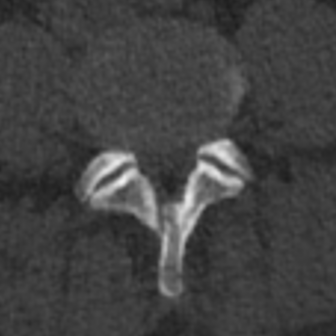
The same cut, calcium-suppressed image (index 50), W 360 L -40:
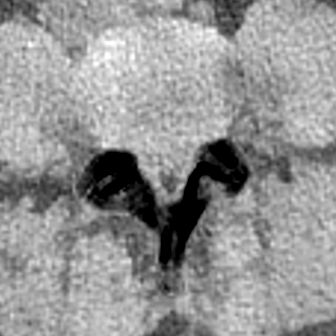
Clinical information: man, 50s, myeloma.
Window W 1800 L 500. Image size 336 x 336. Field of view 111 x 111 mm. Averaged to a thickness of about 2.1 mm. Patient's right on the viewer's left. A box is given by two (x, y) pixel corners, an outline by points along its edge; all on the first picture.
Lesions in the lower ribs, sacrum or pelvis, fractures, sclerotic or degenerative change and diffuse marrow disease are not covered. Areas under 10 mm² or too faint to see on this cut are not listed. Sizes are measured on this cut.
Top picture: axial CT slice, enlarged on the vertebra, conventional image; low-dose technique without contrast.
Lumbar spine.
The slice cuts parts of L4 and L5.
Spine lesions on this image:
No lytic lesion is recorded on this cut.